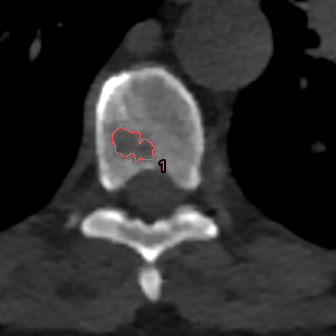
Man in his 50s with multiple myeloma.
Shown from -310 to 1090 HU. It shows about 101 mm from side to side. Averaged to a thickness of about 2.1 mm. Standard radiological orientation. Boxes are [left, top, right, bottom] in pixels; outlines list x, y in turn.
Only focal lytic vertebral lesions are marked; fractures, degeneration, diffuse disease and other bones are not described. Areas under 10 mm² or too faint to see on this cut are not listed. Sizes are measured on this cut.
Spine CT, axial close-up, 40 keV virtual monoenergetic image; unenhanced low-dose dual-energy scan.
Region: thoracic spine.
Levels in the slice: T6 and T7.
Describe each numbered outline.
1. Focal lytic lesion, 14 x 8 mm, at [113, 128, 153, 160].